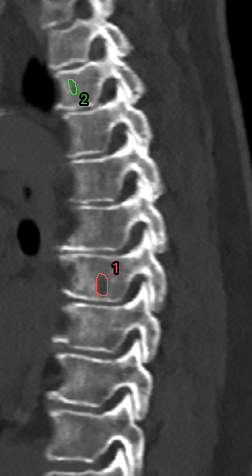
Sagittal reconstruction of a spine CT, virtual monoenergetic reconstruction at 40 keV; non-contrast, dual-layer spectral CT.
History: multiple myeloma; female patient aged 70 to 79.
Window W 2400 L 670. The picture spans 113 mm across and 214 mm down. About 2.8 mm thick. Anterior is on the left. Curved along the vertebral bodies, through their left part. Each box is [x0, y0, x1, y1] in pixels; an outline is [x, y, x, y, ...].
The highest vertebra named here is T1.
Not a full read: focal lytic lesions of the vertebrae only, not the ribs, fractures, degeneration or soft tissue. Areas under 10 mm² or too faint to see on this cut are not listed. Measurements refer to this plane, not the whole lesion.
The image shows T1 to T11.
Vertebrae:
T1: [41, 0, 112, 26]; T2: [48, 3, 130, 68]; T3: [56, 46, 145, 109]; T4: [64, 86, 151, 156]; T5: [72, 132, 162, 203]; T6: [60, 180, 166, 251]; T7: [62, 231, 166, 309]; T8: [54, 283, 160, 361]; T9: [50, 341, 152, 419]; T10: [45, 394, 143, 475]; T11: [45, 450, 129, 475]
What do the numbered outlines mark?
1. 10 mm osteolytic lesion, at [97, 274, 106, 294].
2. 6 mm osteolytic lesion, at [69, 80, 75, 93].